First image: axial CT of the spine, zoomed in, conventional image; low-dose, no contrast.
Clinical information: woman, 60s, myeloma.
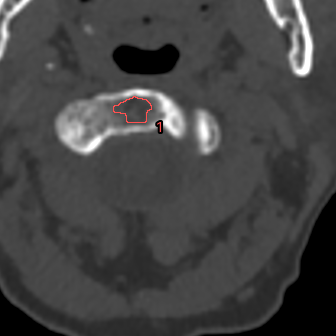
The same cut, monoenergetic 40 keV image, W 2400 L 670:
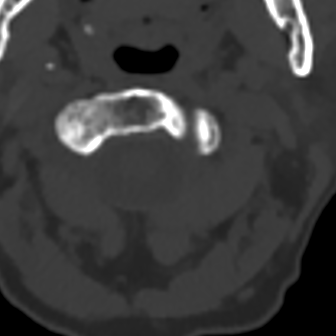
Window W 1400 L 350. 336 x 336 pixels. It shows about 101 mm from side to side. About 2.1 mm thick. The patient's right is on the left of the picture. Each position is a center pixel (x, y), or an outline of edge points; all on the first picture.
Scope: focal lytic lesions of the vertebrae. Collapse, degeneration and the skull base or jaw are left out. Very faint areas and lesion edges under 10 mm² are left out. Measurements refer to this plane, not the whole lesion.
The slice cuts parts of C1 and C2.
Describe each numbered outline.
1. Osteolytic lesion, 1.1 x 0.7 cm, at center (132, 109); mean about 30 HU.